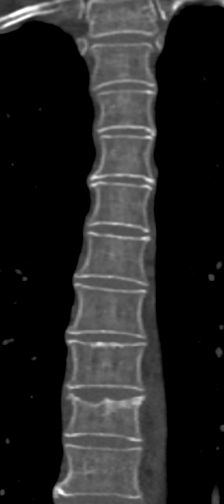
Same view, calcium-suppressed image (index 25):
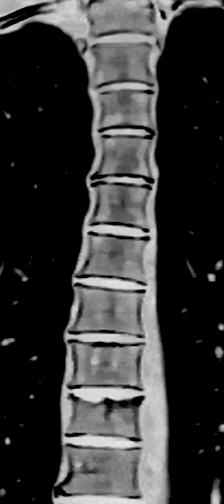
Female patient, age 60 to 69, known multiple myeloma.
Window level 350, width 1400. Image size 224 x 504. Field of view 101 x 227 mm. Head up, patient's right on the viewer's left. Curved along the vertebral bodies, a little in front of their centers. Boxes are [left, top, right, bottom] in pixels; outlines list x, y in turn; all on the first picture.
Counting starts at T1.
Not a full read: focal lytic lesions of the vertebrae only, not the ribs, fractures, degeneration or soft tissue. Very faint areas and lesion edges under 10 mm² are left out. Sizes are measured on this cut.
Top picture: coronal reconstruction of a spine CT, conventional reconstruction; low-dose, no contrast.
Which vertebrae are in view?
Levels shown: T1 to T10.
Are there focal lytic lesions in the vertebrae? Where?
- Partly shown focal lytic lesion, at [127, 0, 136, 9].
- 7 x 4 mm focal lytic lesion, at [139, 160, 147, 174].
- 5 x 2 mm focal lytic lesion, at [96, 307, 101, 317].
- 5 x 3 mm focal lytic lesion, at [91, 354, 97, 363].